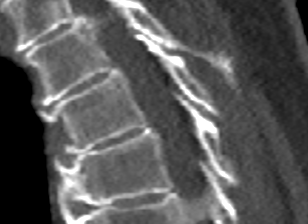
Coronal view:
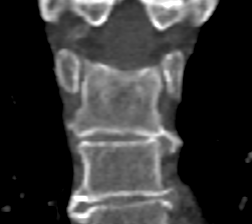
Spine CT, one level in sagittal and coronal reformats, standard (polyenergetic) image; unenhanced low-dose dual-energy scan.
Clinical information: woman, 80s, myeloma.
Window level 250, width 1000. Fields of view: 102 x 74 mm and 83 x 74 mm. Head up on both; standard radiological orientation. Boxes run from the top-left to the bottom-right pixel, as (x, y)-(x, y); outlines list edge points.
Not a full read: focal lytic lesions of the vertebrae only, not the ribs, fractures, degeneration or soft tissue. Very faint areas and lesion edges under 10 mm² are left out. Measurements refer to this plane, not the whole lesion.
The pictures show the thoracic spine.
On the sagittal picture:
Partly visible lytic lesion, at (24, 0)-(44, 30).
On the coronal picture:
No focal lytic lesion is marked on this image.